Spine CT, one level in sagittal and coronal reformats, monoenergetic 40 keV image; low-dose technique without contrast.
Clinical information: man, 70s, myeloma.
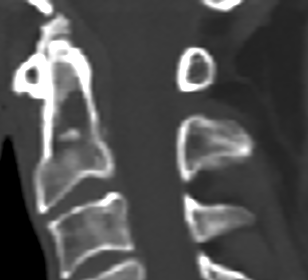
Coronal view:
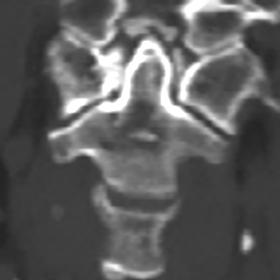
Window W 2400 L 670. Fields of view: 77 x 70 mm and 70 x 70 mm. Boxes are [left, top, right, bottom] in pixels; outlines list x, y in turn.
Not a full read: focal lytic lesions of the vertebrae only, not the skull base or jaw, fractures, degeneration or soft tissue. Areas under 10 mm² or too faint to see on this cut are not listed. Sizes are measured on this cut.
The pictures show the cervical spine.
The pictures are centered on C2. Neighbors in view: C1, C3 and C4.
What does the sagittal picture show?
1.8 x 0.8 cm focal lytic lesion, outline [75, 90, 82, 95, 86, 107, 86, 132, 81, 133, 76, 126, 62, 131, 60, 138, 70, 144, 58, 157, 54, 157, 52, 135, 60, 124, 60, 108].
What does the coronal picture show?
- 1.2 x 1.0 cm focal lytic lesion, in 3 parts (size of the first), outline [138, 99, 146, 100, 152, 107, 149, 118, 164, 129, 163, 137, 146, 130, 116, 137], [100, 138, 124, 150] and [133, 139, 156, 150].